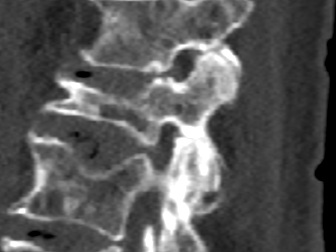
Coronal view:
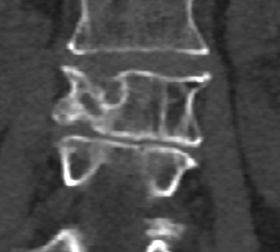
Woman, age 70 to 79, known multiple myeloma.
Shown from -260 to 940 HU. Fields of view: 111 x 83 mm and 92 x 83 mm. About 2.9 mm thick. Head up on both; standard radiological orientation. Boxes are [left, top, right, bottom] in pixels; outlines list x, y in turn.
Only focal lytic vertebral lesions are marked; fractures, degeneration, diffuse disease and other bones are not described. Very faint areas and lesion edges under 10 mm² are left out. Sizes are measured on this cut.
Spine CT, one level in sagittal and coronal reformats, conventional reconstruction; unenhanced low-dose dual-energy scan.
Thoracic and lumbar spine.
Centered on L1. Also in view: T12, L2 and L3.
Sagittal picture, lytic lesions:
| Label | Size on this cut | Position |
|---|---|---|
| focal lytic lesion | 11 mm | [138, 8, 154, 41] |
| focal lytic lesion | 16 mm, attenuation near 70 HU | outline [108, 104, 115, 105, 119, 110, 133, 110, 145, 120, 147, 124, 145, 130, 138, 130, 124, 118, 104, 117, 102, 108] |
| focal lytic lesion | 17 mm, attenuation near 50 HU | seen as 3 separate areas, of which the first was measured, outline [127, 168, 133, 170, 134, 182, 130, 187, 121, 189, 120, 197, 103, 202, 98, 207, 88, 196, 91, 188, 100, 181, 110, 180, 119, 171], [46, 190, 61, 215] and [64, 168, 77, 178] |
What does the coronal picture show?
| Label | Size on this cut | Position |
|---|---|---|
| focal lytic lesion | 7 mm | [104, 22, 125, 37] |
| focal lytic lesion | partly visible | [109, 0, 128, 12] |
| focal lytic lesion | 7 mm | [82, 94, 97, 113] |
| focal lytic lesion | 15 mm, attenuation near -10 HU | seen as 2 separate areas, of which the first was measured, [168, 84, 184, 128] and [144, 99, 158, 129] |
| focal lytic lesion | 8 mm | [70, 153, 88, 175] |
| focal lytic lesion | 8 mm | [159, 165, 173, 186] |
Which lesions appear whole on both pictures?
The lesion at [102, 104, 147, 131] (sagittal) is the one at [82, 94, 97, 113] (coronal).